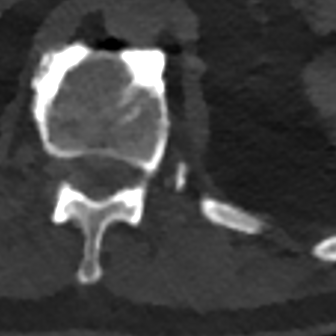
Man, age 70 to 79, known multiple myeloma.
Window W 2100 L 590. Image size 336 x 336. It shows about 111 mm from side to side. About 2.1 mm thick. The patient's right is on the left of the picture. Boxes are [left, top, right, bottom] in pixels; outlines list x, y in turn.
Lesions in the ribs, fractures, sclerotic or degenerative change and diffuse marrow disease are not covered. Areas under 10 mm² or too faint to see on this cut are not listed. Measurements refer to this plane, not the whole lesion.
Spine CT, axial close-up, virtual monoenergetic reconstruction at 40 keV; unenhanced low-dose dual-energy scan.
Thoracic spine.
Recorded lesions:
No focal lytic lesion is marked on this image.